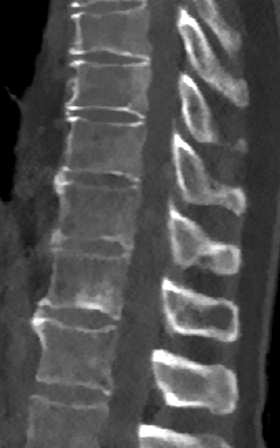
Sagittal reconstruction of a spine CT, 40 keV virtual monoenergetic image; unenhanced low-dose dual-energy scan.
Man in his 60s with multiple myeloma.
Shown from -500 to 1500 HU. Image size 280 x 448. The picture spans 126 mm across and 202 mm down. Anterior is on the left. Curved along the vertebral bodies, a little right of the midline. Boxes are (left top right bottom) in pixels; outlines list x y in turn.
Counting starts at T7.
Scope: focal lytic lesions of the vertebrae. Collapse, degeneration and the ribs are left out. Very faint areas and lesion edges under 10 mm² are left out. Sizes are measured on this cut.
Vertebrae in view: T7 to L2.
Vertebrae:
T7: (73 0 238 52); T8: (69 5 246 104); T9: (65 61 214 143); T10: (57 117 244 213); T11: (52 177 240 273); T12: (40 248 238 341); L1: (31 311 238 413); L2: (25 395 229 447)
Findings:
Osteolytic lesion, 7 x 5 mm, at (55 280 66 293).
Osteolytic lesion, 12 x 9 mm, at (206 308 231 328).